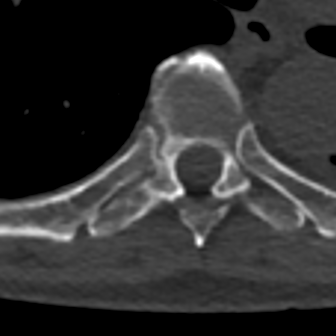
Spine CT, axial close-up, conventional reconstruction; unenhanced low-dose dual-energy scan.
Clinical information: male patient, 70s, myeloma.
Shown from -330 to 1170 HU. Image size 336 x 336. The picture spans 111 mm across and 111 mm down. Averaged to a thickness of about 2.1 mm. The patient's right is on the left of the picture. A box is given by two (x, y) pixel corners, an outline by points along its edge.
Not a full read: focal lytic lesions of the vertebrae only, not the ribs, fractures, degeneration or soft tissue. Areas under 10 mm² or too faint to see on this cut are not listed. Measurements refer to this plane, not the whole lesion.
Thoracic spine.
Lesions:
No lytic lesion is recorded on this cut.